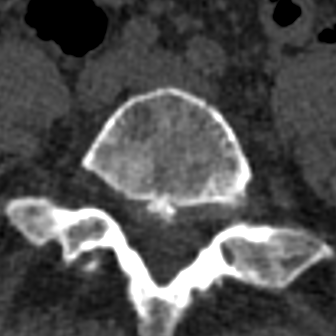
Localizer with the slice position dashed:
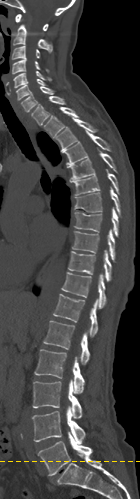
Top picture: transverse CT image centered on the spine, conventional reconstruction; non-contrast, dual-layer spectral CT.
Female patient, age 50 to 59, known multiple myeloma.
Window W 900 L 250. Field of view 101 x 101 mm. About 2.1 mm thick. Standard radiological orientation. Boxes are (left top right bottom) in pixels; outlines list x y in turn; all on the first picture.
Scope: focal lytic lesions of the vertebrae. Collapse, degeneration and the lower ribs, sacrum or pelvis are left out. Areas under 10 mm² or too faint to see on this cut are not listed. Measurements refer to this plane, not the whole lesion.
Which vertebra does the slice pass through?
This is L5.
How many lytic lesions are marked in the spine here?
One lytic lesion.
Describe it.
- 11 x 7 mm lytic lesion, outline (133 105 147 105 153 114 150 119 150 133 145 140 136 140 128 132).